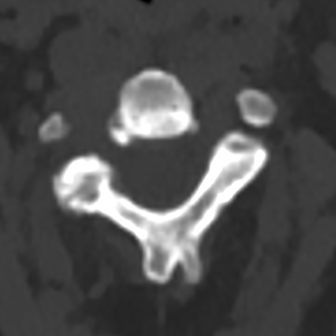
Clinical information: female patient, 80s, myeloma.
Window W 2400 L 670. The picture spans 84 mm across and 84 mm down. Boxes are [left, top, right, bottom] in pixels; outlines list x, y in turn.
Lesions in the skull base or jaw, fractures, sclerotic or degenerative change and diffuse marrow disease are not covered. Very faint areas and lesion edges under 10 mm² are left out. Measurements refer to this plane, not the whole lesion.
Axial CT slice, enlarged on the vertebra, virtual monoenergetic reconstruction at 40 keV; unenhanced low-dose dual-energy scan.
Levels in the slice: C2 and C3.
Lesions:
No focal lytic lesion is marked on this image.